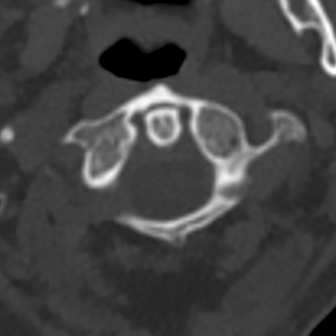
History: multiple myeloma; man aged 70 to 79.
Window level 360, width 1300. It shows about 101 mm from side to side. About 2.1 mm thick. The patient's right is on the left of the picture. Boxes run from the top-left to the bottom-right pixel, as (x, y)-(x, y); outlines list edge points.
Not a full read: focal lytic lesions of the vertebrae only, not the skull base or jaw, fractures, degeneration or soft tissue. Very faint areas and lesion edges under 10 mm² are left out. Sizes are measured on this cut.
Transverse CT image centered on the spine, virtual monoenergetic reconstruction at 120 keV; low-dose, no contrast.
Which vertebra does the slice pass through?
Levels in the slice: C1 and C2.
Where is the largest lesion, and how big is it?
No focal lytic lesion is marked on this image.